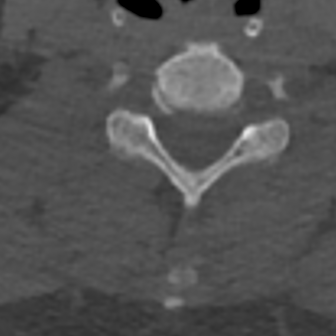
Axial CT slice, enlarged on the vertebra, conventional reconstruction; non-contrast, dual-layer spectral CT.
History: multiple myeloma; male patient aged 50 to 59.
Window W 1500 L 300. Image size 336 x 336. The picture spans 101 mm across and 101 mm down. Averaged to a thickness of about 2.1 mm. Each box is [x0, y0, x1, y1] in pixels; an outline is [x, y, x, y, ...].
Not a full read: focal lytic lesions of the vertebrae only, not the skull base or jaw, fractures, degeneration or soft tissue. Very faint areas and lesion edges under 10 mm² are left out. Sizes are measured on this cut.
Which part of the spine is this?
Region: cervical spine.
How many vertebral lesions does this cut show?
No lytic lesion is recorded on this cut.